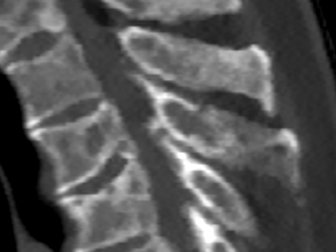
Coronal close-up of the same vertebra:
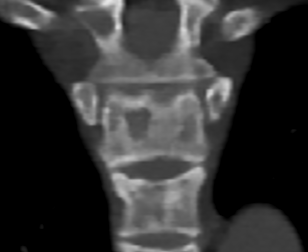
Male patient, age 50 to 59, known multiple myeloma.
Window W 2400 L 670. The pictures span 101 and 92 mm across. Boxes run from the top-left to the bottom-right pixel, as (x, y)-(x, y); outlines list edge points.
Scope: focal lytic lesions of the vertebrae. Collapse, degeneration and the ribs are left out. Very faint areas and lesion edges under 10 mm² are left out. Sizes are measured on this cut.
Sagittal and coronal CT close-ups of one vertebra, monoenergetic 40 keV image; low-dose technique without contrast.
Thoracic spine.
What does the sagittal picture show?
| Label | Size on this cut | Position |
|---|---|---|
| osteolytic lesion | partly shown | outline (30, 0) (35, 0) (41, 9) (33, 10) (32, 18) (26, 23) (15, 25) (15, 20) (26, 11) |
| osteolytic lesion | 0.6 x 0.3 cm | (66, 45)-(78, 61) |
| osteolytic lesion | 0.6 x 0.3 cm | (59, 139)-(68, 156) |
| osteolytic lesion | 1.1 x 0.6 cm | (85, 123)-(107, 154) |
| osteolytic lesion | 1.4 x 0.9 cm | (89, 203)-(126, 241) |
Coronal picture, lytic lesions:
| Finding | Size | Location |
|---|---|---|
| osteolytic lesion | 0.8 x 0.6 cm | (88, 9)-(114, 36) |
| osteolytic lesion | 1.0 x 0.8 cm | (125, 108)-(150, 140) |
| osteolytic lesion | 0.6 x 0.4 cm | (181, 119)-(196, 138) |
| osteolytic lesion | 1.4 x 0.9 cm | (132, 185)-(163, 226) |
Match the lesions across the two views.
The lesion at (59, 139)-(68, 156) (sagittal) is the one at (181, 119)-(196, 138) (coronal): 3 mm front to back, 5 mm side to side, 6 mm tall.
Sagittal (85, 123)-(107, 154) matches coronal (125, 108)-(150, 140); AP 7 mm, transverse 8 mm, craniocaudal 10 mm.
Sagittal (89, 203)-(126, 241) matches coronal (132, 185)-(163, 226); AP 11 mm, transverse 9 mm, craniocaudal 12 mm.